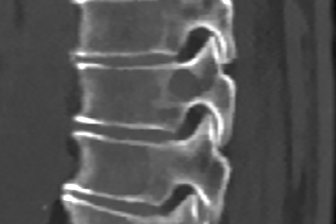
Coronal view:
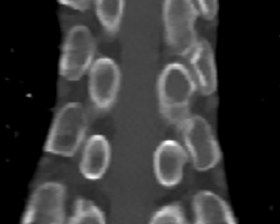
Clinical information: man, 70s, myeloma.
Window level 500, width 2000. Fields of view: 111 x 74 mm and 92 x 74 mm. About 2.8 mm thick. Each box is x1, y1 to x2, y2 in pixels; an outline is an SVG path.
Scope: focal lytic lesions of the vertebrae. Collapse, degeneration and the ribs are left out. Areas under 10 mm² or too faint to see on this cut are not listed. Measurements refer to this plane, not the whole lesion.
Spine CT, one level in sagittal and coronal reformats, virtual monoenergetic reconstruction at 40 keV; non-contrast, dual-layer spectral CT.
Region: thoracic spine.
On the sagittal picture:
- Osteolytic lesion, 9 x 8 mm, at x1=170 y1=71 x2=197 y2=96.
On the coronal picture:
- Osteolytic lesion, 8 x 5 mm, at x1=168 y1=72 x2=184 y2=97.
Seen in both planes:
Sagittal x1=170 y1=71 x2=197 y2=96 matches coronal x1=168 y1=72 x2=184 y2=97; AP 9 mm, transverse 5 mm, craniocaudal 8 mm.